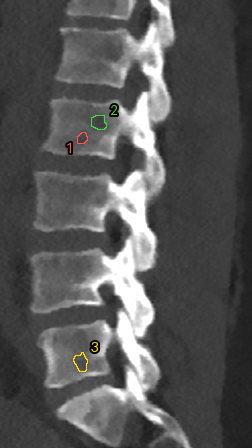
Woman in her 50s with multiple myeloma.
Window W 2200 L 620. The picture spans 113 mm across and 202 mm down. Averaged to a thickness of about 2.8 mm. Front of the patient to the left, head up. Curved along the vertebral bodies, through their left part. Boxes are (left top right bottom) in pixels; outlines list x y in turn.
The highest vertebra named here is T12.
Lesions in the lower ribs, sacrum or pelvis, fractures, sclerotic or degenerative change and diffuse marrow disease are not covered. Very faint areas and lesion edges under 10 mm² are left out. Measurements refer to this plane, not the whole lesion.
Sagittal reconstruction of a spine CT, monoenergetic 40 keV image; non-contrast, dual-layer spectral CT.
Vertebrae in view: T12 to L5.
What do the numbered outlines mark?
1. Osteolytic lesion, 0.5 x 0.3 cm, at (78 133 86 142).
2. Osteolytic lesion, 0.7 x 0.6 cm, at (92 116 105 128).
3. Osteolytic lesion, 0.8 x 0.5 cm, at (74 353 86 370).